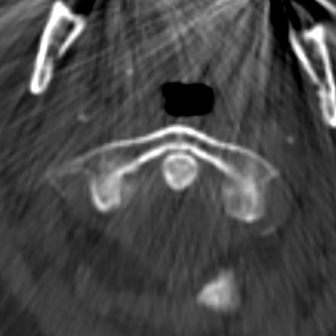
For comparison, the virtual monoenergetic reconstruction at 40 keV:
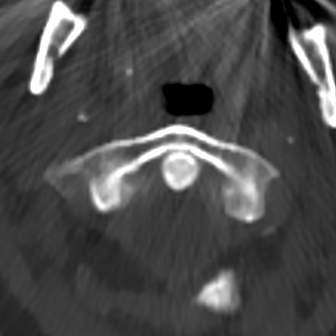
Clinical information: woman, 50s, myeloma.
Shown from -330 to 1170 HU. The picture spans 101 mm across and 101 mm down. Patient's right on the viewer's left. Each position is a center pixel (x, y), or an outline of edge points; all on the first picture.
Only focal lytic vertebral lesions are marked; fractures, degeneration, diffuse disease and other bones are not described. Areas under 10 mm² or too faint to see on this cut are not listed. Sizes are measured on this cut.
First image: spine CT, axial close-up, standard (polyenergetic) image; low-dose, no contrast.
Levels in the slice: C1 and C2.
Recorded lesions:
No lytic lesion is recorded on this cut.